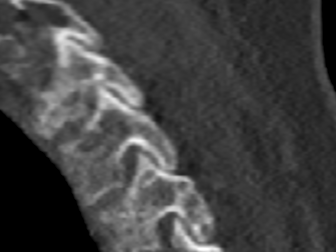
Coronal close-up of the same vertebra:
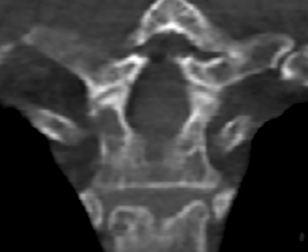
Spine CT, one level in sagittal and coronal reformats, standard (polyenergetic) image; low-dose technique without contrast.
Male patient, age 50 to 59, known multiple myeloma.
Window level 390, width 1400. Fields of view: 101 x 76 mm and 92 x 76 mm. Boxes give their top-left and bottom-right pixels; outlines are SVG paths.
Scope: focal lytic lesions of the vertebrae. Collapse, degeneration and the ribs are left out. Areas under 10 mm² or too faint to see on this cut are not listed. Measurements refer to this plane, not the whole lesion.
Region: thoracic spine.
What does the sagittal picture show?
- 19 x 11 mm focal osteolytic lesion, outline M29 3L46 4L59 10L66 22L48 23L41 27L33 38L24 42L11 33L3 32L9 9L24 10Z; about -10 HU inside.
- 5 x 2 mm focal osteolytic lesion, at x1=65 y1=92 x2=79 y2=105.
- 17 x 10 mm focal osteolytic lesion, outline M107 112H114L125 121L128 127L127 135L119 140L105 158L102 157L106 149L101 145L90 151L78 150L77 147L85 134L97 133L100 130V123Z; about 90 HU inside.
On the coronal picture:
- 13 x 7 mm focal osteolytic lesion, outline M103 110L114 113L122 130L120 134L111 137L117 141V150L114 152L108 148V137L101 134L95 126V120Z; about 80 HU inside.
- 6 x 3 mm focal osteolytic lesion, at x1=144 y1=152 x2=162 y2=161.
- 7 x 5 mm focal osteolytic lesion, outline M195 153L202 156V166L205 169L202 176L194 173L187 162Z.
- 5 x 3 mm focal osteolytic lesion, at x1=112 y1=224 x2=126 y2=235.
- Partly shown focal osteolytic lesion, outline M188 222L195 223V230L192 233L195 251H167L183 238V228Z; about 100 HU inside.
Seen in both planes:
Sagittal x1=77 y1=112 x2=128 y2=158 matches coronal x1=95 y1=110 x2=122 y2=152; AP 15 mm, transverse 8 mm, craniocaudal 14 mm.